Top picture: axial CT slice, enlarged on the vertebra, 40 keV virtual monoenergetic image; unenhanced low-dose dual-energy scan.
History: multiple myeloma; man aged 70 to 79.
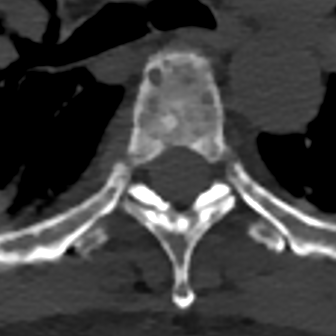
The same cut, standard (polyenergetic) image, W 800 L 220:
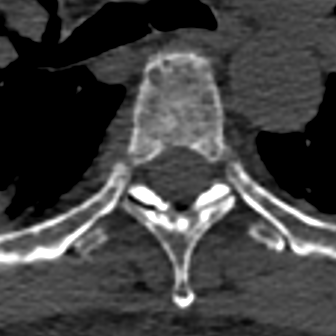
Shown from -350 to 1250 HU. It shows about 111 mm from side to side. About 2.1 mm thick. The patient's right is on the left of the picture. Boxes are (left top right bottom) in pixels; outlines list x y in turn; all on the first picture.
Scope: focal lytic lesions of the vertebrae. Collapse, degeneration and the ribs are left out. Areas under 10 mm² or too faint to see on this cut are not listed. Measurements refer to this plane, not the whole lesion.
Region: thoracic spine.
The vertebra's cross-section is at (125 51 234 304).
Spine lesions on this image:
[{"label": "focal lytic lesion", "size": "6 x 4 mm", "location": "(149 69 160 85)"}]